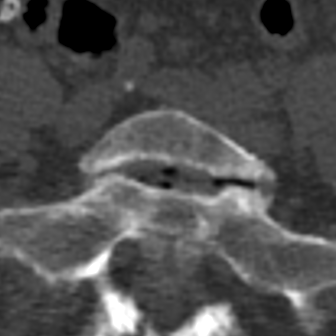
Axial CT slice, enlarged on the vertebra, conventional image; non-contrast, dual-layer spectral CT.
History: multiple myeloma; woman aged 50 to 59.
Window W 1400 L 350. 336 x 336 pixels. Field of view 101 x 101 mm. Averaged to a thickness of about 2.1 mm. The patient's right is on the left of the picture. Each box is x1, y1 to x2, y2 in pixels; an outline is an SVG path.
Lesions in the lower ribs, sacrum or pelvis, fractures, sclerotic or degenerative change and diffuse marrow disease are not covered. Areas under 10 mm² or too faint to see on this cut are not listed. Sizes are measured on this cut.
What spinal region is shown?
The slice lies in the lumbar spine.
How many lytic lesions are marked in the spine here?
No focal lytic lesion is marked on this image.